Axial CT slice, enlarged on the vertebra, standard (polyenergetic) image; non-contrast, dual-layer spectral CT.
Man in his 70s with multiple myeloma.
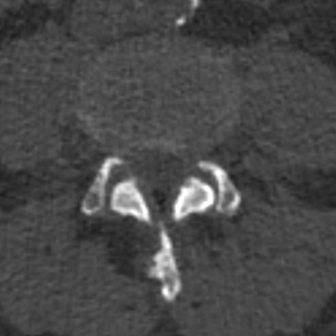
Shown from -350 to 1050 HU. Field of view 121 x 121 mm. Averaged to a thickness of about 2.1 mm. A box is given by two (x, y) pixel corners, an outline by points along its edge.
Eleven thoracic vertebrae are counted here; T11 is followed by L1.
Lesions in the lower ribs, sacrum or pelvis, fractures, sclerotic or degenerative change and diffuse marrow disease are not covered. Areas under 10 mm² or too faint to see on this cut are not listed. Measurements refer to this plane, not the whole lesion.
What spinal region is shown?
Region: lumbar spine.
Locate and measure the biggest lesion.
No lytic lesion is recorded on this cut.